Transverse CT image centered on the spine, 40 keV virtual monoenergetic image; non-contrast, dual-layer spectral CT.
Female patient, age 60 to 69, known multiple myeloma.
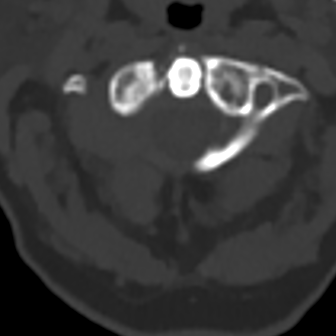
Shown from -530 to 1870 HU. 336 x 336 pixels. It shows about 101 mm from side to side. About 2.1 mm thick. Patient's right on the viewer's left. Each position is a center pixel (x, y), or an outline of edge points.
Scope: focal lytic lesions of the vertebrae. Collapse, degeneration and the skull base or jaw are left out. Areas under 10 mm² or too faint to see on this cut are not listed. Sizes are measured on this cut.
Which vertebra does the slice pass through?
The slice cuts parts of C1 and C2.
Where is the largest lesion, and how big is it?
No focal lytic lesion is marked on this image.